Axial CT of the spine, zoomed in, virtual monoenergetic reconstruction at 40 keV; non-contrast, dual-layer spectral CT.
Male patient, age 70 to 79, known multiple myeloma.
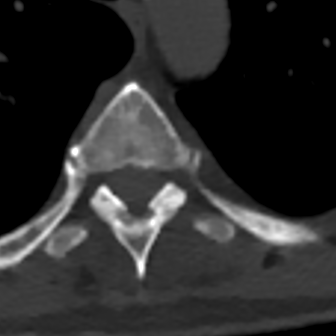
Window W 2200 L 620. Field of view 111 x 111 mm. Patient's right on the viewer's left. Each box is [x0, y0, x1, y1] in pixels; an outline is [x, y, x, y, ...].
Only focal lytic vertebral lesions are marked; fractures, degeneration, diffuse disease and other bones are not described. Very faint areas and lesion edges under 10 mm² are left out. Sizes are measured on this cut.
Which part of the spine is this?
Region: thoracic spine.
Levels in the slice: T4 and T5.
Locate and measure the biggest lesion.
No focal lytic lesion is marked on this image.